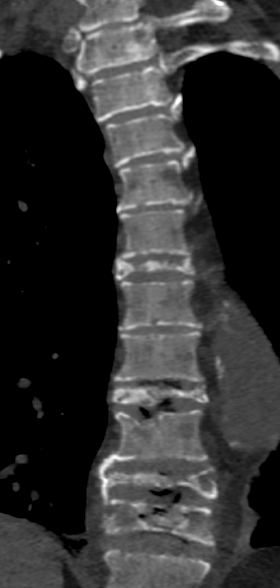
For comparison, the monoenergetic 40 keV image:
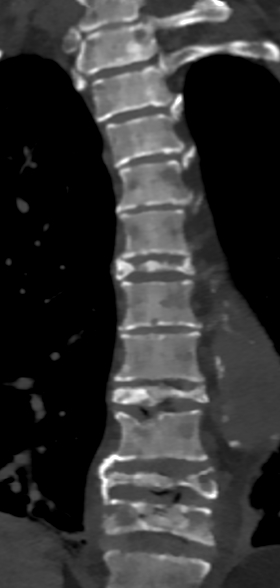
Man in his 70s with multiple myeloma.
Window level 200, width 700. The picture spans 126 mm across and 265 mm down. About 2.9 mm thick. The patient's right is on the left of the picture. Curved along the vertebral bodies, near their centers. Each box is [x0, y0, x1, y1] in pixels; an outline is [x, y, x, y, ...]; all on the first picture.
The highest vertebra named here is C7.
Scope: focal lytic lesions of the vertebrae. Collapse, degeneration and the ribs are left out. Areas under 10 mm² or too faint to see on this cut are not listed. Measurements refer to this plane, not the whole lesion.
Top picture: coronal reconstruction of a spine CT, 120 keV virtual monoenergetic image; low-dose technique without contrast.
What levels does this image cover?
The image shows C7 to L1.
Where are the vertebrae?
C7: [79, 0, 141, 30]; T1: [75, 22, 157, 73]; T2: [92, 67, 170, 121]; T3: [105, 115, 183, 166]; T4: [119, 160, 191, 209]; T5: [121, 210, 189, 257]; T6: [116, 258, 192, 278]; T7: [121, 281, 197, 328]; T8: [116, 332, 200, 380]; T9: [112, 387, 206, 406]; T10: [103, 411, 206, 465]; T11: [99, 466, 217, 498]; T12: [103, 500, 213, 545]; L1: [104, 549, 209, 587]
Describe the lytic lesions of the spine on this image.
- Focal osteolytic lesion, 0.6 x 0.5 cm, at [134, 30, 145, 40].
- Focal osteolytic lesion, 0.6 x 0.4 cm, at [127, 178, 139, 190].
- Focal osteolytic lesion, 0.9 x 0.6 cm, at [159, 167, 178, 181].
- Focal osteolytic lesion, 0.6 x 0.4 cm, at [129, 226, 137, 238].
- Focal osteolytic lesion, 0.8 x 0.5 cm, at [199, 472, 213, 488].
- Focal osteolytic lesion, 0.6 x 0.3 cm, at [121, 513, 132, 522].
- Focal osteolytic lesion, 1.0 x 0.8 cm, at [184, 512, 206, 529].
- Focal osteolytic lesion, partly visible, at [168, 577, 196, 587].